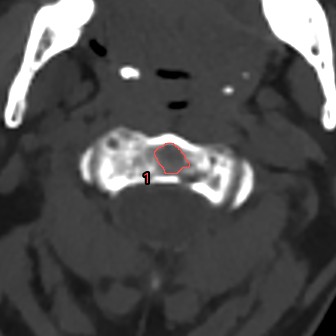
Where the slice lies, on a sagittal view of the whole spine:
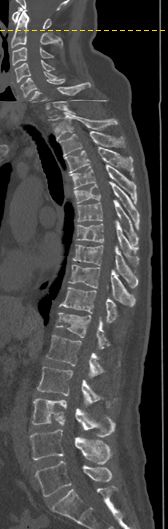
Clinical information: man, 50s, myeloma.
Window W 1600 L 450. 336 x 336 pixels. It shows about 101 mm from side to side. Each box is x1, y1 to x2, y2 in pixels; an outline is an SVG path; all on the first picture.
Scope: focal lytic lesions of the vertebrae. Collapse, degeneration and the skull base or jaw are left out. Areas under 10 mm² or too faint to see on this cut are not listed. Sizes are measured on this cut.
Top picture: spine CT, axial close-up, monoenergetic 40 keV image; unenhanced low-dose dual-energy scan.
Levels in the slice: C1 and C2.
Vertebra: x1=97 y1=128 x2=234 y2=204.
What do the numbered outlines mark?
1. Focal osteolytic lesion, 11 by 7 mm, at x1=155 y1=144 x2=188 y2=172.